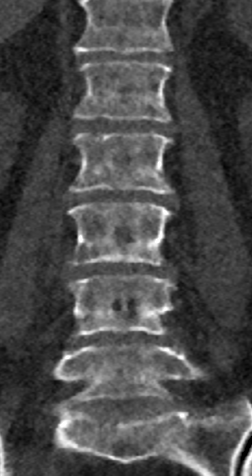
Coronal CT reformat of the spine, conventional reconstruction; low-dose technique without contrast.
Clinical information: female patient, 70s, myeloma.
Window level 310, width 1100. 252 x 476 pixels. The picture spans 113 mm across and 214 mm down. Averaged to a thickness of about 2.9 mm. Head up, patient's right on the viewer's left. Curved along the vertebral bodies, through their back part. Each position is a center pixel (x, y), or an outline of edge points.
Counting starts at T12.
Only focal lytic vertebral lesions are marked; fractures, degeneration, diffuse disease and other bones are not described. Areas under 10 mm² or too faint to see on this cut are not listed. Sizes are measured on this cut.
The image shows T12 to L5.
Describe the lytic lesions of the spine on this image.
11 x 7 mm osteolytic lesion, at center (155, 17); mean about 80 HU.
12 x 9 mm osteolytic lesion, at center (92, 224); mean about 100 HU.
12 x 7 mm osteolytic lesion, at center (166, 363); mean about 100 HU.